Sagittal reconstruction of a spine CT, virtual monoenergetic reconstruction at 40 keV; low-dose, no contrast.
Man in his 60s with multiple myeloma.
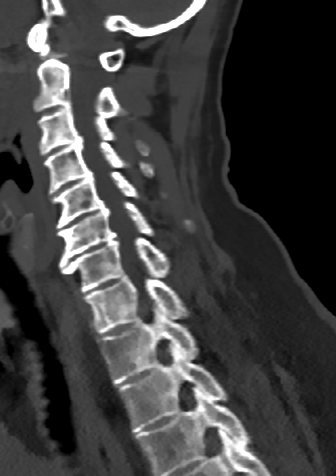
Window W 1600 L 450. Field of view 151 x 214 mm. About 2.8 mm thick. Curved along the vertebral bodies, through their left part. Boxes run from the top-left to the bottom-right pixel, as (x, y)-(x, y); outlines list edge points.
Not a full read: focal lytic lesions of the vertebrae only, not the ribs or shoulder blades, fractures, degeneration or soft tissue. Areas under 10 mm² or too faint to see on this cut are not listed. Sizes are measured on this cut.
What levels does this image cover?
Vertebrae in view: C1 to T5.
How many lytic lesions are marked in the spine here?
Two focal osteolytic lesions.
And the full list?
Focal osteolytic lesion, 4 by 3 mm, at (81, 201)-(89, 207).
Focal osteolytic lesion, 6 by 4 mm, at (166, 448)-(175, 459).